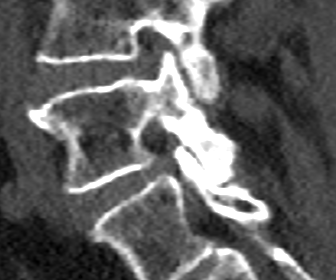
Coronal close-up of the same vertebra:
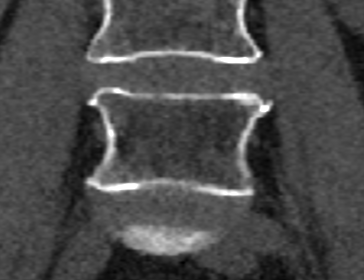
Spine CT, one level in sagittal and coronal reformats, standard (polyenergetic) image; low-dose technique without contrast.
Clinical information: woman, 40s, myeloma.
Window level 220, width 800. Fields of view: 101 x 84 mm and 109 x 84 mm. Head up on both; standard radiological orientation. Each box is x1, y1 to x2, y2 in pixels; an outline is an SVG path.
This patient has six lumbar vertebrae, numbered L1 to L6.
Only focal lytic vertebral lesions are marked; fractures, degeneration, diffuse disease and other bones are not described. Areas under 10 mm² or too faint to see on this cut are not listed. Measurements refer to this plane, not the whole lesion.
Region: lumbar spine.
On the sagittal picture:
Osteolytic lesion, partly visible, at x1=115 y1=0 x2=138 y2=19.
Osteolytic lesion, 11 mm, seen as 3 separate areas, of which the first was measured, outline M117 98L124 100V106L130 112L127 121L112 122L113 127L110 130L100 127L99 123L104 121Z, outline M84 124L92 126L93 134L104 136L105 143L94 144L91 159L79 144Z and x1=109 y1=131 x2=128 y2=151.
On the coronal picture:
- Osteolytic lesion, partly visible, at x1=214 y1=0 x2=233 y2=20.
- Osteolytic lesion, 11 mm, at x1=117 y1=124 x2=138 y2=158.